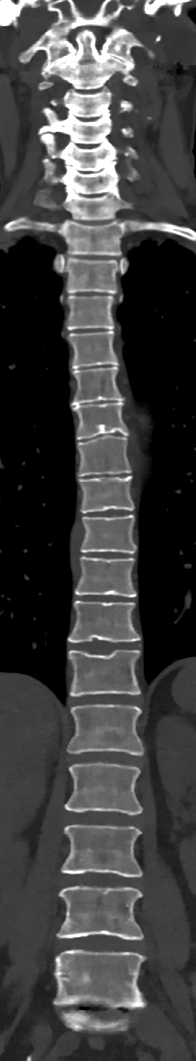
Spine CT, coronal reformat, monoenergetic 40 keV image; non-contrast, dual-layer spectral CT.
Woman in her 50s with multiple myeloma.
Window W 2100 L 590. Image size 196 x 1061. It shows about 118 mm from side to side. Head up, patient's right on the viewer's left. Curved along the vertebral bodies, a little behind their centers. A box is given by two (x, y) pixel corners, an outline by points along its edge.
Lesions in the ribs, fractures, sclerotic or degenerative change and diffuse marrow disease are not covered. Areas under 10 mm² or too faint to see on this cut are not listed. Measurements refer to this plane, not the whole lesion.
The image shows C1 to L5.
Levels:
C1: (19, 29)-(139, 67); C2: (38, 30)-(136, 89); C3: (50, 88)-(132, 117); C4: (38, 109)-(132, 142); C5: (40, 134)-(136, 170); C6: (43, 159)-(138, 193); C7: (35, 188)-(130, 219); T1: (64, 221)-(122, 255); T2: (67, 258)-(117, 292); T3: (66, 296)-(114, 329); T4: (69, 332)-(117, 367); T5: (74, 367)-(123, 404); T6: (74, 403)-(127, 438); T7: (77, 436)-(130, 474); T8: (80, 477)-(133, 512); T9: (80, 516)-(136, 552); T10: (76, 557)-(136, 596); T11: (68, 601)-(140, 642); T12: (68, 651)-(140, 695); L1: (67, 704)-(143, 754); L2: (64, 763)-(141, 814); L3: (61, 826)-(141, 875); L4: (56, 887)-(143, 939); L5: (54, 950)-(144, 1008)
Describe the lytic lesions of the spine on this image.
- Lytic lesion, 5 mm, at (123, 669)-(130, 675).